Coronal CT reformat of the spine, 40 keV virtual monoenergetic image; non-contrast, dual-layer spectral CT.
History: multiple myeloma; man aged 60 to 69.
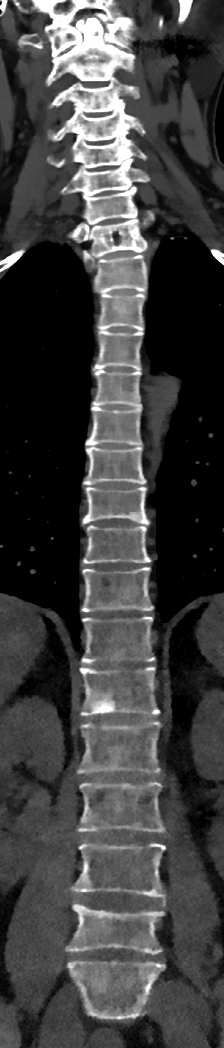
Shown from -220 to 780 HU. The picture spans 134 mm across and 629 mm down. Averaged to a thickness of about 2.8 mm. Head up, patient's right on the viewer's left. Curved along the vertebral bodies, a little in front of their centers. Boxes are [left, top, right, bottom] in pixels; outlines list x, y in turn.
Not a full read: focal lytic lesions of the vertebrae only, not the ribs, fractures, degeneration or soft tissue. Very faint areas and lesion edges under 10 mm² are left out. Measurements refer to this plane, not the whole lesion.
Vertebrae in view: C1 to L5.
Spine lesions on this image:
5 x 4 mm focal osteolytic lesion, at [78, 56, 85, 63]. 8 x 2 mm focal osteolytic lesion, at [98, 185, 111, 187]. 9 x 6 mm focal osteolytic lesion, at [111, 231, 121, 245]. Focal osteolytic lesion, 6 x 4 mm, at [102, 578, 109, 585]. Focal osteolytic lesion, 8 x 6 mm, at [95, 789, 105, 801]. 9 x 5 mm focal osteolytic lesion, at [138, 796, 151, 803]. Focal osteolytic lesion, 10 x 3 mm, at [84, 983, 91, 997].
Summary: seven focal osteolytic lesions.